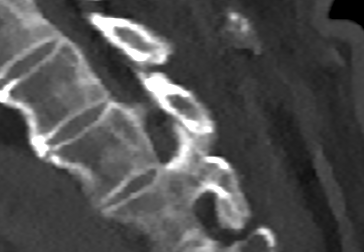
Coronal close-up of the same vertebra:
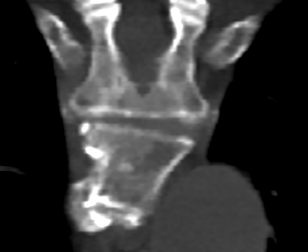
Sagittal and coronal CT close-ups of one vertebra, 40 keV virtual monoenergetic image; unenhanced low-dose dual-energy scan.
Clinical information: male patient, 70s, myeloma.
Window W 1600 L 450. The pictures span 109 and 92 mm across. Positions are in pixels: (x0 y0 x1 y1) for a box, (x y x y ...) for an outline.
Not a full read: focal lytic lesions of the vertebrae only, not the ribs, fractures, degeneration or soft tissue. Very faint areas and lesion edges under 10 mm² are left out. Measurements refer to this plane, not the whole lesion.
The pictures show the thoracic spine.
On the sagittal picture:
| Finding | Size | Location |
|---|---|---|
| osteolytic lesion | 10 by 9 mm | (20 73 49 104) |
| osteolytic lesion | 13 by 8 mm | (61 141 103 168) |
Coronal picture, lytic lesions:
| Finding | Size | Location |
|---|---|---|
| osteolytic lesion | 15 by 6 mm | outline (158 144 175 144 179 150 173 152 172 158 166 164 143 171 135 170 147 157 146 154) |
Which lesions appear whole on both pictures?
The lesion at (61 141 103 168) (sagittal) is the one at (135 144 179 171) (coronal): 13 mm front to back, 13 mm side to side, 8 mm tall.